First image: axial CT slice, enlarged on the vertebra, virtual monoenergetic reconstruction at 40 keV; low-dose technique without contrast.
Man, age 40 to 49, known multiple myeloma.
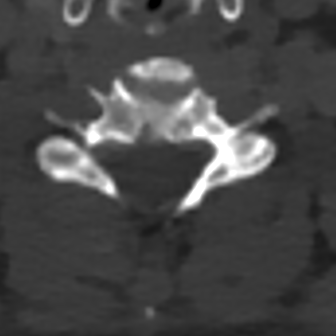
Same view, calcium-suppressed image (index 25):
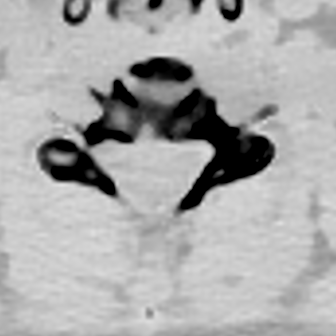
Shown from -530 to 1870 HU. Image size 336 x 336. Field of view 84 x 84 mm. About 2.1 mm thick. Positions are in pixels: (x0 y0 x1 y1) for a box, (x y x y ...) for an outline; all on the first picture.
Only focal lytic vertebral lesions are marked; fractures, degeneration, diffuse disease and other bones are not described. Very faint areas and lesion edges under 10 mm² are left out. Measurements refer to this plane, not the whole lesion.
The slice lies in the cervical spine.
The slice cuts parts of C5, C6 and C7.
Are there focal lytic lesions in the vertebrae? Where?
No lytic lesion was outlined on this cut.